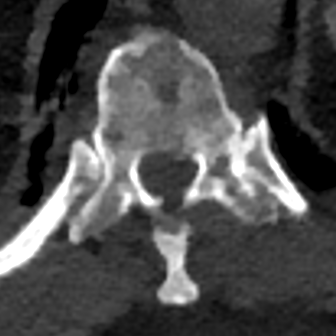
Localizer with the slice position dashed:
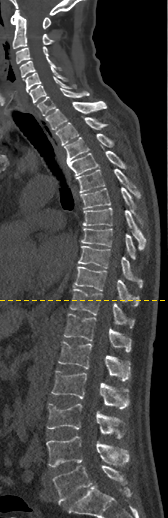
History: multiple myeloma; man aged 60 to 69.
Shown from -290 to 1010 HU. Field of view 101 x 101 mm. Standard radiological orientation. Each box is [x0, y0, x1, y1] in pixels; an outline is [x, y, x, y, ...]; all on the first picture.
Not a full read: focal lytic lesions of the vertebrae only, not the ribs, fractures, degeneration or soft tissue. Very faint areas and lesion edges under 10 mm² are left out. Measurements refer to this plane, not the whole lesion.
First image: transverse CT image centered on the spine, monoenergetic 40 keV image; low-dose, no contrast.
Levels in the slice: T10 and T11.
The vertebra's cross-section is at [69, 33, 277, 241].
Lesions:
- 0.9 x 0.7 cm osteolytic lesion, outline [159, 82, 177, 83, 177, 104, 166, 104, 157, 96].